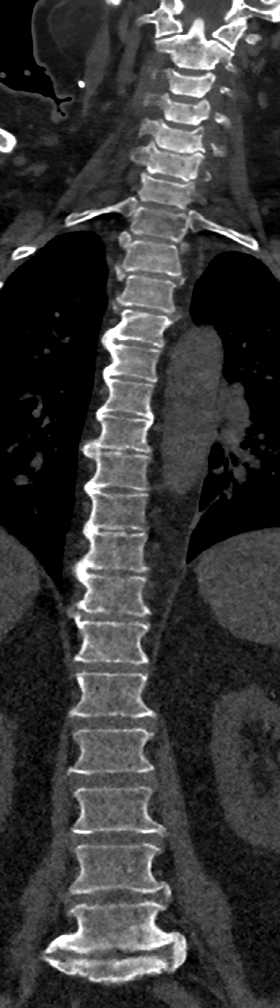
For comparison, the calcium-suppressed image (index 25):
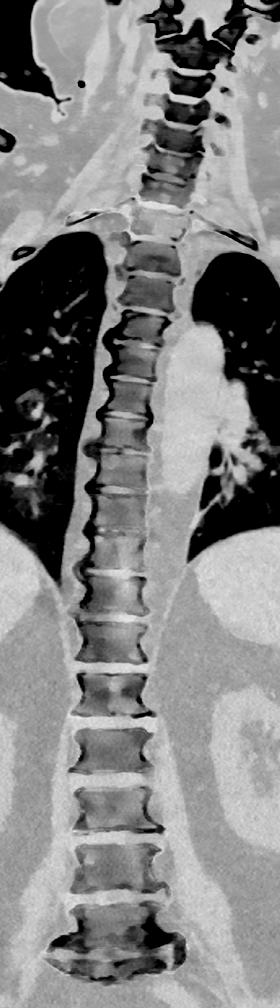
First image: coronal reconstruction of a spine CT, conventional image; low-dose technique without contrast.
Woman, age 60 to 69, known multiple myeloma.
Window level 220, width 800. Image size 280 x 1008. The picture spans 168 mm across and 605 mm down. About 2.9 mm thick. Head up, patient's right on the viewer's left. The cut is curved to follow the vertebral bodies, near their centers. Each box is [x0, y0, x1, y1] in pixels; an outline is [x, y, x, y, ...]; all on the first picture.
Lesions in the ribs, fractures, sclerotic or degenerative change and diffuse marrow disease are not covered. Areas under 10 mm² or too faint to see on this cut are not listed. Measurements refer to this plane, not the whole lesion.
Vertebrae in view: C1 to L5.
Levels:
C1: [140, 6, 260, 49]; C2: [155, 19, 234, 72]; C3: [152, 69, 231, 97]; C4: [145, 94, 228, 124]; C5: [139, 120, 224, 155]; C6: [130, 142, 211, 181]; C7: [137, 174, 196, 208]; T1: [130, 206, 188, 241]; T2: [122, 241, 181, 276]; T3: [117, 276, 175, 312]; T4: [103, 310, 170, 347]; T5: [104, 343, 159, 381]; T6: [97, 377, 152, 419]; T7: [83, 414, 152, 451]; T8: [83, 451, 149, 488]; T9: [85, 489, 147, 529]; T10: [75, 530, 147, 571]; T11: [76, 570, 149, 615]; T12: [74, 615, 149, 663]; L1: [70, 673, 155, 716]; L2: [69, 728, 152, 773]; L3: [72, 787, 164, 833]; L4: [70, 844, 169, 893]; L5: [50, 902, 180, 953]
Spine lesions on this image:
[{"label": "osteolytic lesion", "size": "13 x 11 mm", "location": "[166, 217, 185, 235]"},
{"label": "osteolytic lesion", "size": "4 x 3 mm", "location": "[96, 536, 101, 541]"},
{"label": "osteolytic lesion", "size": "8 x 6 mm", "location": "[129, 648, 139, 659]"},
{"label": "osteolytic lesion", "size": "7 x 6 mm", "location": "[109, 682, 118, 691]"},
{"label": "osteolytic lesion", "size": "6 x 4 mm", "location": "[87, 856, 94, 863]"}]